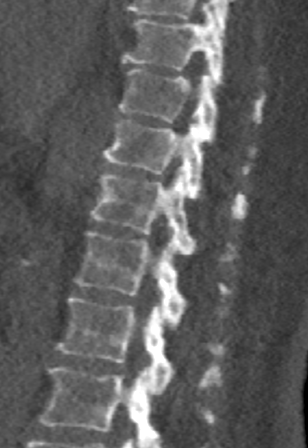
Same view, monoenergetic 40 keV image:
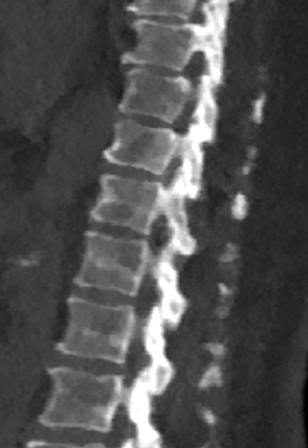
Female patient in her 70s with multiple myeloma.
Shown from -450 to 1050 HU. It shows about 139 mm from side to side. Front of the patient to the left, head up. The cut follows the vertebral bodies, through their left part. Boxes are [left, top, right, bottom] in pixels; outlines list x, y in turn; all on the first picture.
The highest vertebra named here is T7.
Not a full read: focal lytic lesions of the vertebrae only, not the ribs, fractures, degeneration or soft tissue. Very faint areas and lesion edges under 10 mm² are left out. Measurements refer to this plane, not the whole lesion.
Top picture: spine CT, sagittal reformat, conventional reconstruction; non-contrast, dual-layer spectral CT.
The image shows T7 to L3.
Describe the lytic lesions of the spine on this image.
Focal osteolytic lesion, 18 by 7 mm, outline [145, 131, 153, 136, 144, 147, 143, 153, 136, 154, 134, 162, 129, 165, 127, 155, 131, 153, 129, 151, 130, 144]; about 80 HU inside.
Focal osteolytic lesion, 10 by 6 mm, at [118, 255, 138, 269]; about 80 HU inside.